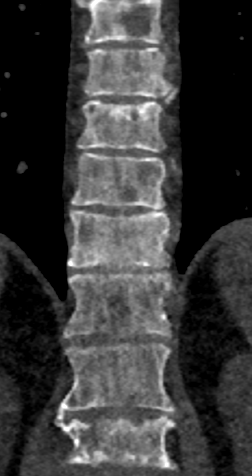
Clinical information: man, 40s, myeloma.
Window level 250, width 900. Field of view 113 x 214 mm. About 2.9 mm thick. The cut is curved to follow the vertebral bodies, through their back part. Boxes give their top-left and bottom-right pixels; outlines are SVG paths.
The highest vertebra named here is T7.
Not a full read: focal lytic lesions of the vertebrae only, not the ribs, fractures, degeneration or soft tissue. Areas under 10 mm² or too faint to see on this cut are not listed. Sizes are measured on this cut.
Coronal reconstruction of a spine CT, conventional reconstruction; low-dose technique without contrast.
The image shows T7 to L2.
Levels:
T7: x1=85 y1=0 x2=162 y2=42; T8: x1=85 y1=48 x2=166 y2=96; T9: x1=78 y1=100 x2=164 y2=151; T10: x1=72 y1=153 x2=164 y2=207; T11: x1=68 y1=211 x2=169 y2=267; T12: x1=63 y1=273 x2=173 y2=336; L1: x1=59 y1=344 x2=173 y2=416; L2: x1=58 y1=416 x2=175 y2=468
Findings:
[{"label": "focal lytic lesion", "size": "15 by 13 mm", "location": "x1=120 y1=7 x2=149 y2=36"},
{"label": "focal lytic lesion", "size": "8 by 5 mm", "location": "x1=127 y1=58 x2=142 y2=71"},
{"label": "focal lytic lesion", "size": "5 by 3 mm", "location": "x1=131 y1=110 x2=137 y2=119"},
{"label": "focal lytic lesion", "size": "6 by 5 mm", "location": "x1=88 y1=163 x2=99 y2=176"},
{"label": "focal lytic lesion", "size": "7 by 6 mm", "location": "x1=122 y1=188 x2=136 y2=200"},
{"label": "focal lytic lesion", "size": "10 by 6 mm", "location": "x1=137 y1=163 x2=149 y2=184"},
{"label": "focal lytic lesion", "size": "12 by 7 mm", "location": "x1=78 y1=217 x2=93 y2=242"},
{"label": "focal lytic lesion", "size": "6 by 3 mm", "location": "x1=151 y1=286 x2=162 y2=293"},
{"label": "focal lytic lesion", "size": "5 by 2 mm", "location": "x1=70 y1=395 x2=75 y2=406"},
{"label": "focal lytic lesion", "size": "6 by 5 mm", "location": "x1=81 y1=387 x2=93 y2=398"},
{"label": "focal lytic lesion", "size": "10 by 8 mm", "location": "x1=81 y1=427 x2=99 y2=448"}]